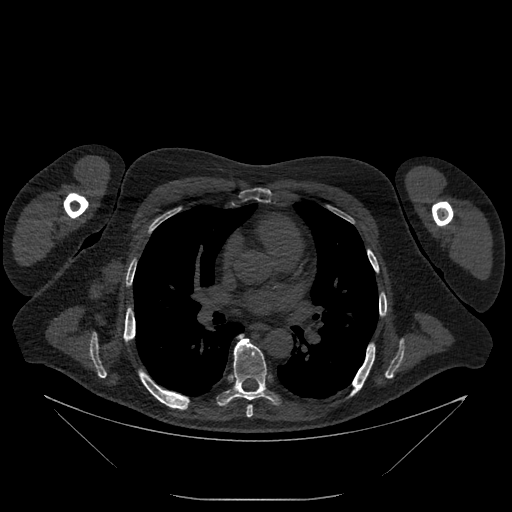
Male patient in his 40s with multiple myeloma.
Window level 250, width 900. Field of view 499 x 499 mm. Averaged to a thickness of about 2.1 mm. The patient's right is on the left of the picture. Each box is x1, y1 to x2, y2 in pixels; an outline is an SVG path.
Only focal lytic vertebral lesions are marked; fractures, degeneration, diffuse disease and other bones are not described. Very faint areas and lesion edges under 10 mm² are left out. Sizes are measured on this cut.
CT, axial slice, full field of view, standard (polyenergetic) image; low-dose, no contrast.
The slice lies in the thoracic spine.
Levels in the slice: T6 and T7.
T7 lies at x1=217 y1=335 x2=280 y2=404.
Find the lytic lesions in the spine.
No lytic lesion is recorded on this cut.